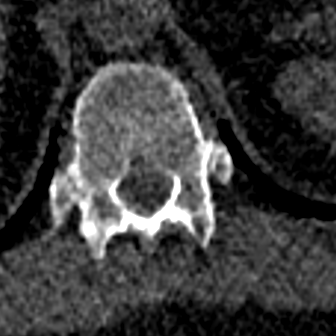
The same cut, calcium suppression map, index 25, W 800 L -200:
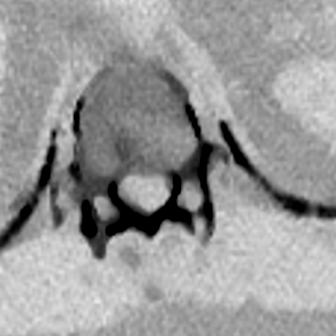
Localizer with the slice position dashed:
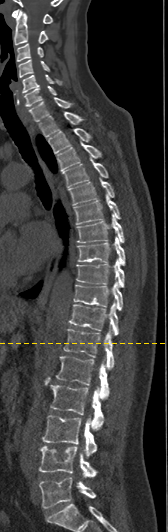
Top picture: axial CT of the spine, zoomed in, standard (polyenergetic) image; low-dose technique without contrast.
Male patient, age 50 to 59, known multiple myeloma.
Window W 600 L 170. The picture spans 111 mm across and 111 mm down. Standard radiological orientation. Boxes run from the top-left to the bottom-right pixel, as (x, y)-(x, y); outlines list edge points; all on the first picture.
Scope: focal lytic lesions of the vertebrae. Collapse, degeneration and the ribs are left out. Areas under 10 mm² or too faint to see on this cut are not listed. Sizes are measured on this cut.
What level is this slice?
This is T12.
The vertebra's cross-section is at (68, 64)-(215, 258).
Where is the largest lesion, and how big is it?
Osteolytic lesion, 1.0 x 0.6 cm, seen as 2 separate areas, of which the first was measured, outline (185, 182) (196, 191) (200, 199) (193, 210) (184, 199) (177, 197) (183, 191) and (195, 218)-(203, 234).
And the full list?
- Osteolytic lesion, 0.8 x 0.5 cm, at (94, 197)-(111, 217).
- Osteolytic lesion, 1.0 x 0.6 cm, seen as 2 separate areas, of which the first was measured, outline (185, 182) (196, 191) (200, 199) (193, 210) (184, 199) (177, 197) (183, 191) and (195, 218)-(203, 234).